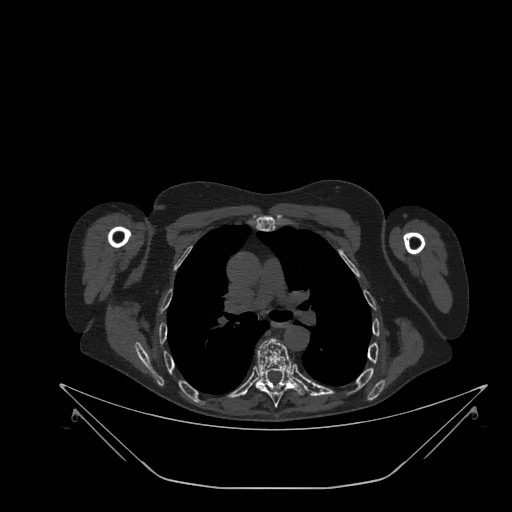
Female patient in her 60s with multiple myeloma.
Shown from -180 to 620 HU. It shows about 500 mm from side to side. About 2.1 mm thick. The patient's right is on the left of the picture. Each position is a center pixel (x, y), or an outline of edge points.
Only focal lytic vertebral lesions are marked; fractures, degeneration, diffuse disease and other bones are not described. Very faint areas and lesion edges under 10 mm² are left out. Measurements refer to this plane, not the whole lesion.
CT, axial slice, full field of view, 80 keV virtual monoenergetic image; low-dose, no contrast.
The slice lies in the thoracic spine.
Spine lesions on this image:
[{"label": "osteolytic lesion", "size": "13 by 7 mm", "location": "seen as 4 separate areas, of which the first was measured, center (274, 347), center (273, 366), center (268, 354) and center (262, 358)"},
{"label": "osteolytic lesion", "size": "7 by 5 mm", "location": "center (282, 352)"},
{"label": "osteolytic lesion", "size": "5 by 3 mm", "location": "center (286, 362)"}]